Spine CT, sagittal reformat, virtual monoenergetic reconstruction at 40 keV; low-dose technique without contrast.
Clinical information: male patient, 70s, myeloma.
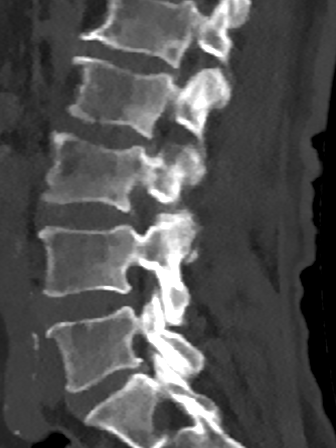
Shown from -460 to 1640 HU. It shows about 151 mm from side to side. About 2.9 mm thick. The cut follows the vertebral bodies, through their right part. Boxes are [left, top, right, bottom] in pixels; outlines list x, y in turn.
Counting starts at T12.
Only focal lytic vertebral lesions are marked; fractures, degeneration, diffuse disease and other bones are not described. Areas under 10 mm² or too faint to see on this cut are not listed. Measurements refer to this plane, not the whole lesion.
The image shows T12 to L5.
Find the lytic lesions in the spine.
10 x 7 mm focal lytic lesion, at [63, 157, 79, 176].
7 x 4 mm focal lytic lesion, at [72, 324, 86, 333].